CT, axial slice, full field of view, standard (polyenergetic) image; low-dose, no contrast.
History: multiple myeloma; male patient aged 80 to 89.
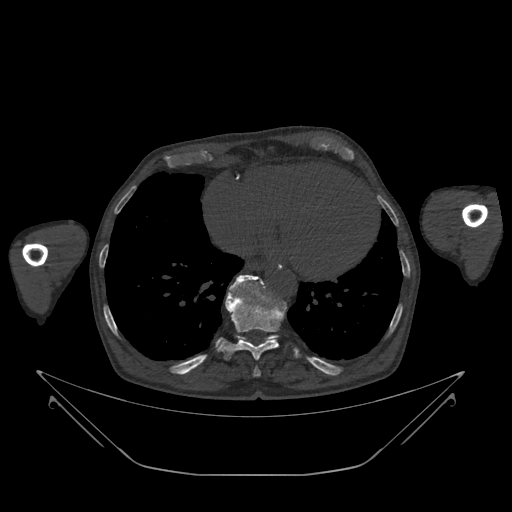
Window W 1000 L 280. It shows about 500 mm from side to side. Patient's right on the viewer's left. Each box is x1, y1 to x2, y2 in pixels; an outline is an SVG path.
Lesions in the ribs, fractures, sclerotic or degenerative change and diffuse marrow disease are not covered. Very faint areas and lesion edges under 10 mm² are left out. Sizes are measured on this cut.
Region: thoracic spine.
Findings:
No focal lytic lesion is marked on this image.